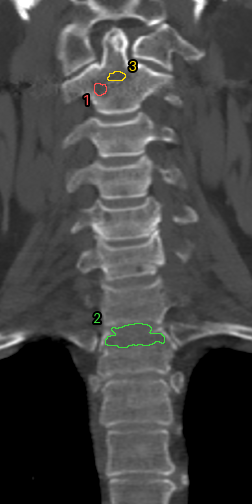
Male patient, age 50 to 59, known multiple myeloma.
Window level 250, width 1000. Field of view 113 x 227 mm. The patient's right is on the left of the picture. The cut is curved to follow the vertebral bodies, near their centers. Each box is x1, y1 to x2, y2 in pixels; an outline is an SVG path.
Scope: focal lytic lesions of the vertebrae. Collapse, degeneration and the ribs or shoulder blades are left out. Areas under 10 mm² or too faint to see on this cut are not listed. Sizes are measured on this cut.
Spine CT, coronal reformat, 120 keV virtual monoenergetic image; unenhanced low-dose dual-energy scan.
Levels shown: C1 to T4.
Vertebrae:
C1: x1=56 y1=24 x2=204 y2=75; C2: x1=60 y1=27 x2=180 y2=114; C3: x1=62 y1=112 x2=178 y2=157; C4: x1=66 y1=156 x2=183 y2=199; C5: x1=71 y1=197 x2=198 y2=239; C6: x1=75 y1=231 x2=190 y2=281; C7: x1=99 y1=279 x2=185 y2=325; T1: x1=97 y1=324 x2=173 y2=377; T2: x1=99 y1=379 x2=172 y2=425; T3: x1=106 y1=429 x2=174 y2=475; T4: x1=109 y1=479 x2=176 y2=503
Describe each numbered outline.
1. 0.5 x 0.5 cm focal osteolytic lesion, at x1=95 y1=84 x2=105 y2=94.
2. 2.6 x 1.0 cm focal osteolytic lesion, outline M135 324L148 326L150 328L148 332L150 334H160L163 337V341L155 340L148 344L132 343L126 346L106 343L108 337L116 335L113 328L118 329Z.
3. Focal osteolytic lesion, 0.8 x 0.3 cm, at x1=108 y1=72 x2=124 y2=79.